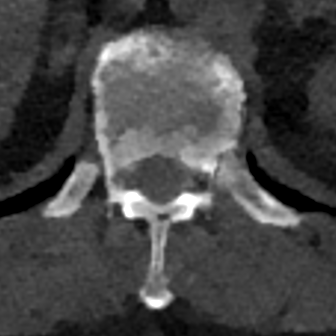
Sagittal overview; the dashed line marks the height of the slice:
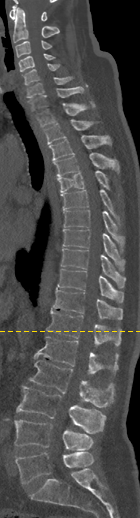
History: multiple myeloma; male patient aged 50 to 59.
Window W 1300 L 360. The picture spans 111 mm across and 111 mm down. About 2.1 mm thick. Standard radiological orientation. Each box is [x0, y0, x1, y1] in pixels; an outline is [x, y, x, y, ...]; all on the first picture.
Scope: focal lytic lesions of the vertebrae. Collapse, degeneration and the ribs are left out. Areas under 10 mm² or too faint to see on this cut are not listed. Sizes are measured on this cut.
First image: transverse CT image centered on the spine, virtual monoenergetic reconstruction at 40 keV; non-contrast, dual-layer spectral CT.
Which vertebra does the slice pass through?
Level: T12.
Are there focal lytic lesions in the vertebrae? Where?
No lytic lesion is recorded on this cut.